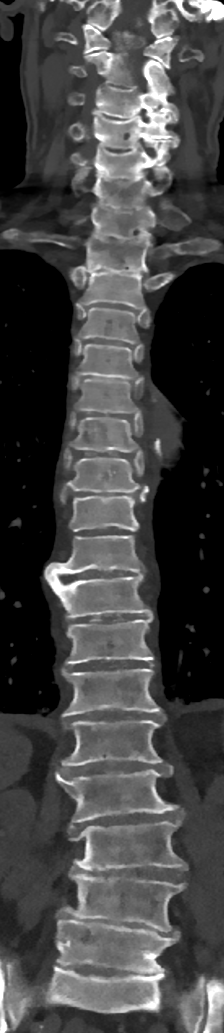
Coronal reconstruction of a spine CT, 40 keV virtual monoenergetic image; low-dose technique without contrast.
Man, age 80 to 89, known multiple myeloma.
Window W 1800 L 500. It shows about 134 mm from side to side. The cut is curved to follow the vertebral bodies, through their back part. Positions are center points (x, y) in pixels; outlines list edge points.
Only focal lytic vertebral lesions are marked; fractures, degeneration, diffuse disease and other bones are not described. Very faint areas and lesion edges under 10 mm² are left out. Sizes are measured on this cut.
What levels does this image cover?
Vertebrae in view: C1 to L5.
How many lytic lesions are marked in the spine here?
Two lytic lesions.
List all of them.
7 x 3 mm lytic lesion, at center (85, 437).
8 x 5 mm lytic lesion, at center (85, 936).